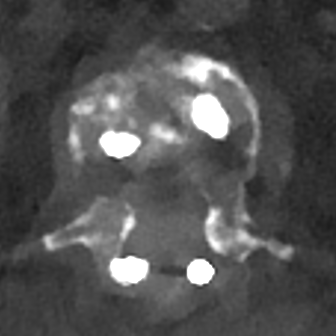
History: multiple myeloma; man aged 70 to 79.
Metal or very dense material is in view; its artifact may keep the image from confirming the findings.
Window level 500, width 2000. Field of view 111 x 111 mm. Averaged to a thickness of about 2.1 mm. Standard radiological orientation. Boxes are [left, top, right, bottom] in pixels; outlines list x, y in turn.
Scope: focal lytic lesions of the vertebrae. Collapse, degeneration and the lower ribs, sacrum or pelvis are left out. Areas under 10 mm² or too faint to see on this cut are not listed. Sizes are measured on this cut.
Axial CT slice, enlarged on the vertebra, 40 keV virtual monoenergetic image; low-dose, no contrast.
The slice lies in the lumbar spine.
The vertebra's cross-section is at [43, 55, 293, 286].
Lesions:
No lytic lesion was outlined on this cut.